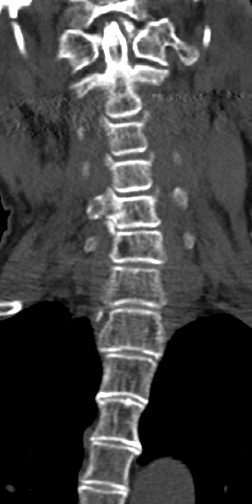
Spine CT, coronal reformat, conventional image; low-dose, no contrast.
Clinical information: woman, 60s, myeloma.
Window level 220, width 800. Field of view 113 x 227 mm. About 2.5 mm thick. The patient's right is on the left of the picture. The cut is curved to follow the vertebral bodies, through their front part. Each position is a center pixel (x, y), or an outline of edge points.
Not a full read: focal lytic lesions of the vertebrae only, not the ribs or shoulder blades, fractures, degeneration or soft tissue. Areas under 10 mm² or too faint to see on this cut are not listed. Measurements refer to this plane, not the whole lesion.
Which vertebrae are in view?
The image shows C1 to T5.
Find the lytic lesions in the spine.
- 6 x 4 mm osteolytic lesion, at center (120, 84).
- 9 x 6 mm osteolytic lesion, at center (125, 246).
- 11 x 4 mm osteolytic lesion, at center (151, 332).
- 13 x 7 mm osteolytic lesion, at center (132, 375); attenuation near 20 HU.
- 7 x 5 mm osteolytic lesion, at center (123, 413).
- 12 x 6 mm osteolytic lesion, at center (104, 462); attenuation near 40 HU.